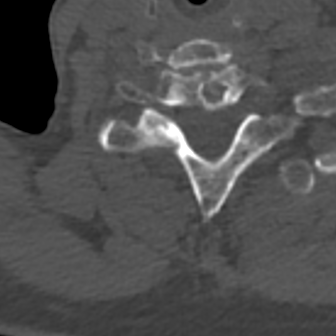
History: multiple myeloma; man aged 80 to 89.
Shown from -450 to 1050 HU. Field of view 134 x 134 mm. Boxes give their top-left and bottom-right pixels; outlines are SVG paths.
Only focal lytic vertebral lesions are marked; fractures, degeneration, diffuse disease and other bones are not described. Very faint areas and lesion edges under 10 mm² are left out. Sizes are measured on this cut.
Axial CT slice, enlarged on the vertebra, standard (polyenergetic) image; low-dose technique without contrast.
The slice lies in the cervical and thoracic spine.
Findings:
Osteolytic lesion, 7 by 5 mm, at x1=198 y1=45 x2=214 y2=56. 7 by 3 mm osteolytic lesion, at x1=160 y1=79 x2=168 y2=95. Osteolytic lesion, 10 by 7 mm, at x1=203 y1=84 x2=227 y2=102; mean about 80 HU.
Total: three osteolytic lesions. Largest: 10 by 7 mm.